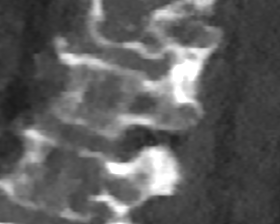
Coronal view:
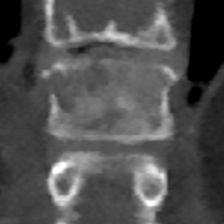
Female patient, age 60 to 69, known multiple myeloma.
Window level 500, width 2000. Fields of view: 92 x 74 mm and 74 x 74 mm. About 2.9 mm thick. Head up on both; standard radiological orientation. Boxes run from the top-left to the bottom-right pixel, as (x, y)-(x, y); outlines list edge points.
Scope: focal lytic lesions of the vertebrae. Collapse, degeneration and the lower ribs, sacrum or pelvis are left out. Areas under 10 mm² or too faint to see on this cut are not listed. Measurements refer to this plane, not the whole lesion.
Sagittal and coronal CT close-ups of one vertebra, 40 keV virtual monoenergetic image; low-dose, no contrast.
Region: thoracic and lumbar spine.
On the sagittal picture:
[{"label": "lytic lesion", "size": "partly visible", "location": "seen as 2 separate areas, outline (102, 0) (145, 0) (151, 10) (143, 18) (143, 30) (150, 33) (159, 45) (154, 46) (139, 40) (120, 42) (104, 37) (99, 28) (105, 21) and outline (180, 21) (196, 29) (196, 37) (187, 43) (177, 41) (171, 32) (171, 28)"},
{"label": "lytic lesion", "size": "15 mm", "location": "outline (111, 74) (120, 80) (116, 104) (109, 109) (95, 107) (88, 110) (85, 105) (85, 92) (88, 87) (91, 85) (98, 92) (102, 82)"},
{"label": "lytic lesion", "size": "9 mm", "location": "outline (144, 94) (148, 94) (157, 101) (154, 110) (148, 113) (133, 112) (130, 106) (136, 97)"},
{"label": "lytic lesion", "size": "27 mm", "location": "outline (54, 148) (91, 159) (98, 167) (98, 176) (110, 184) (109, 188) (104, 187) (98, 194) (87, 196) (89, 210) (83, 214) (70, 206) (69, 194) (81, 180) (74, 178) (66, 165) (60, 169) (53, 189) (44, 197) (38, 195) (34, 200) (30, 198) (37, 175) (35, 169) (45, 162)"}]
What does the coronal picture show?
[{"label": "lytic lesion", "size": "partly visible", "location": "outline (55, 0) (163, 0) (164, 6) (157, 5) (151, 22) (135, 34) (120, 32) (113, 19) (101, 30) (85, 32) (79, 30) (75, 19) (68, 14) (68, 37) (60, 38) (55, 35) (57, 26) (52, 17)"},
{"label": "lytic lesion", "size": "21 mm", "location": "outline (92, 59) (99, 59) (97, 66) (106, 70) (109, 79) (105, 85) (97, 82) (94, 90) (88, 90) (85, 85) (70, 86) (69, 90) (74, 92) (74, 95) (69, 98) (69, 101) (74, 106) (70, 112) (67, 112) (60, 107) (57, 97) (46, 81) (54, 72) (59, 72) (65, 77) (73, 76) (72, 82) (74, 83) (78, 79) (77, 75) (82, 75) (93, 62)"}]
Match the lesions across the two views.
The lesion at (85, 74)-(120, 111) (sagittal) is the one at (46, 59)-(109, 112) (coronal): 12 mm front to back, 21 mm side to side, 18 mm tall.